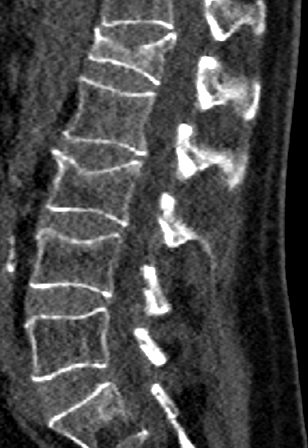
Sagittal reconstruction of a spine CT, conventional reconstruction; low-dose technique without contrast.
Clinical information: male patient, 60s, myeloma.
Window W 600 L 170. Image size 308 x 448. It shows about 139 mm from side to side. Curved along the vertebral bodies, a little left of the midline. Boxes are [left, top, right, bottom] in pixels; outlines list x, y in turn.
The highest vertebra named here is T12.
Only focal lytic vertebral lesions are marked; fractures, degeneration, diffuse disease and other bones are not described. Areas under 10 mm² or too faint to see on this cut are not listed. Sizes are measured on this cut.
The image shows T12 to L5.
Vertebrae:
T12: [101, 0, 263, 40]
L1: [88, 29, 259, 118]
L2: [64, 77, 246, 186]
L3: [45, 150, 188, 246]
L4: [30, 228, 169, 316]
L5: [24, 308, 165, 380]
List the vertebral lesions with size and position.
- Lytic lesion, 6 x 4 mm, at [151, 61, 159, 72].
- Lytic lesion, 16 x 7 mm, at [69, 187, 102, 206].
- Lytic lesion, 10 x 6 mm, at [88, 331, 100, 351].